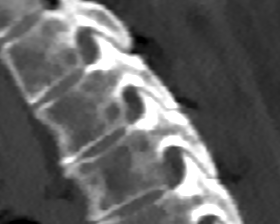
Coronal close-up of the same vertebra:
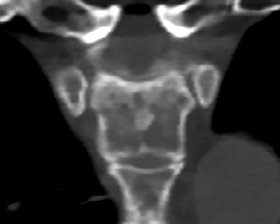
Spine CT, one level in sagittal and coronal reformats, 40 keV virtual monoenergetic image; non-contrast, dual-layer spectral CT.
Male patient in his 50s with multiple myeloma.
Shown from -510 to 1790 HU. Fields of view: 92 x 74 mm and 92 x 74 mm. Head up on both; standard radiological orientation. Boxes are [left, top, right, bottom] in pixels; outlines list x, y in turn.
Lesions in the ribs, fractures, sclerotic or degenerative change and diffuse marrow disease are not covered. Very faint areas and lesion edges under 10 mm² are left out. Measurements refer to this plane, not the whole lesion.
Thoracic spine.
Centered on T3. Neighbors in view: T1, T2, T4 and T5.
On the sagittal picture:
Osteolytic lesion, partly visible, at [0, 10, 12, 27]. Osteolytic lesion, 17 x 11 mm, at [10, 46, 51, 85]. Osteolytic lesion, 18 x 14 mm, seen as 2 separate areas, of which the first was measured, outline [66, 97, 78, 97, 82, 102, 94, 103, 93, 117, 104, 124, 102, 128, 93, 133, 91, 140, 79, 146, 77, 150, 72, 150, 68, 146, 73, 141, 73, 131, 63, 127, 62, 120, 55, 118, 51, 112, 54, 103] and [105, 105, 119, 119]. Osteolytic lesion, 23 x 16 mm, outline [122, 146, 127, 147, 130, 153, 130, 163, 125, 169, 127, 175, 136, 183, 149, 184, 146, 187, 136, 186, 126, 189, 120, 194, 120, 198, 114, 198, 105, 182, 105, 174, 99, 166, 88, 171, 81, 168, 86, 164, 95, 164, 98, 159, 111, 158]. Osteolytic lesion, partly visible, at [120, 206, 165, 223].
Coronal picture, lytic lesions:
Osteolytic lesion, 29 x 17 mm, outline [178, 98, 184, 98, 185, 101, 176, 107, 179, 118, 175, 126, 175, 149, 150, 146, 144, 141, 140, 141, 136, 149, 112, 149, 113, 143, 108, 139, 111, 124, 107, 114, 116, 103, 127, 104, 132, 111, 133, 128, 141, 132, 147, 130, 155, 120, 152, 107, 170, 108]. 16 x 10 mm osteolytic lesion, outline [166, 170, 170, 171, 170, 176, 149, 177, 146, 180, 156, 197, 156, 203, 152, 208, 143, 210, 145, 202, 138, 199, 131, 190, 135, 179, 144, 174].
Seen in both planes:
The lesion at [81, 146, 149, 198] (sagittal) is the one at [131, 170, 170, 210] (coronal): 23 mm front to back, 13 mm side to side, 17 mm tall.